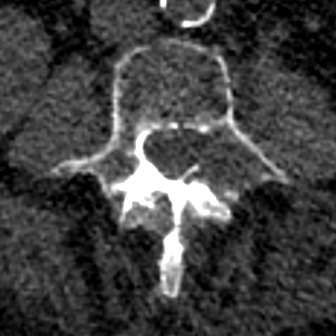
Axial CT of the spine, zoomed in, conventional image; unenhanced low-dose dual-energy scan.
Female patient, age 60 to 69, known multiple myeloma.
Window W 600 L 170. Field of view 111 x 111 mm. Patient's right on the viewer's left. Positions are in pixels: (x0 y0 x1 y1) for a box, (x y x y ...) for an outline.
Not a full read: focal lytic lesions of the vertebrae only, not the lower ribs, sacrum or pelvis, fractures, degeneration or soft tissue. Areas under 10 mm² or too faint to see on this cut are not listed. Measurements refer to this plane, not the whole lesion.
Lumbar spine.
The slice cuts parts of L3 and L4.
Lesions:
[{"label": "lytic lesion", "size": "14 mm", "location": "outline (212 75 215 79 215 89 226 104 226 109 222 113 208 107 210 102 204 92 201 78 208 79)", "density": "mean about -20 HU"}]